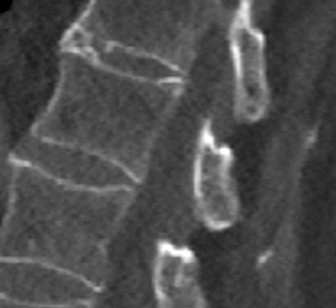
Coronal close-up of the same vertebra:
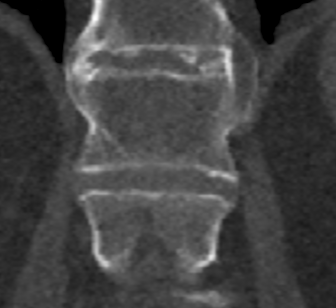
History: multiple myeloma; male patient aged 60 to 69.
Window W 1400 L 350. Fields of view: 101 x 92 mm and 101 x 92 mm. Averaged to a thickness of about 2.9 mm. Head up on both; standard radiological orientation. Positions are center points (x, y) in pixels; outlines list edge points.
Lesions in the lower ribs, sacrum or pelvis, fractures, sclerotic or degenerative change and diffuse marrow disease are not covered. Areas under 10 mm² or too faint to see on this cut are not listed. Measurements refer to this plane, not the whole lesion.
Two enlarged CT reformats of a vertebra, sagittal then coronal, standard (polyenergetic) image; non-contrast, dual-layer spectral CT.
Region: thoracic and lumbar spine.
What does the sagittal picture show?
| Label | Size on this cut | Position |
|---|---|---|
| focal lytic lesion | partly shown | center (142, 20) |
| focal lytic lesion | 34 x 23 mm | outline (75, 59) (164, 91) (169, 99) (155, 114) (158, 126) (139, 143) (126, 142) (119, 148) (102, 148) (91, 141) (81, 118) (75, 120) (72, 133) (65, 133) (59, 125) (58, 107) |
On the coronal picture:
| Label | Size on this cut | Position |
|---|---|---|
| focal lytic lesion | partly shown | outline (108, 0) (202, 0) (205, 25) (199, 29) (197, 37) (193, 37) (191, 27) (182, 43) (171, 35) (166, 38) (139, 37) (133, 27) (121, 24) (118, 9) |
| focal lytic lesion | 39 x 25 mm | in 2 parts (size of the first), outline (131, 77) (150, 81) (165, 77) (187, 86) (221, 82) (218, 106) (208, 112) (208, 144) (196, 150) (201, 160) (184, 152) (174, 155) (171, 141) (168, 152) (165, 147) (130, 152) (121, 137) (105, 127) (98, 117) (102, 107) (98, 95) (92, 96) (95, 83) and center (108, 150) |